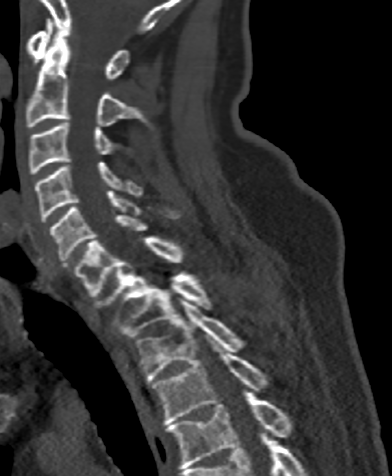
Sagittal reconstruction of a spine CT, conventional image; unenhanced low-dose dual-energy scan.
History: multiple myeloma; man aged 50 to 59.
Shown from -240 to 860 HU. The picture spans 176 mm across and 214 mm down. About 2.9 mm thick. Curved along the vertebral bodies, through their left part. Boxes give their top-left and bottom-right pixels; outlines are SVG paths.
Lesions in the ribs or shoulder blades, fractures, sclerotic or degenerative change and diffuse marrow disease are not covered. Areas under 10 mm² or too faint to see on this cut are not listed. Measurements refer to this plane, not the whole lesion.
Levels shown: C1 to T5.
Recorded lesions:
Focal osteolytic lesion, 1.0 x 0.8 cm, at x1=42 y1=78 x2=61 y2=99. 0.6 x 0.3 cm focal osteolytic lesion, at x1=37 y1=141 x2=46 y2=150. Focal osteolytic lesion, 0.4 x 0.3 cm, at x1=53 y1=184 x2=62 y2=190. 1.8 x 0.9 cm focal osteolytic lesion, in 4 parts (size of the first), x1=147 y1=322 x2=184 y2=344, x1=81 y1=255 x2=109 y2=280, x1=102 y1=276 x2=114 y2=298 and x1=134 y1=311 x2=158 y2=324. Focal osteolytic lesion, 0.7 x 0.4 cm, at x1=141 y1=340 x2=153 y2=354. Focal osteolytic lesion, 1.1 x 0.7 cm, at x1=189 y1=436 x2=208 y2=456. 0.5 x 0.3 cm focal osteolytic lesion, at x1=217 y1=421 x2=225 y2=430.
Total: seven focal osteolytic lesions. Largest: 1.8 x 0.9 cm.